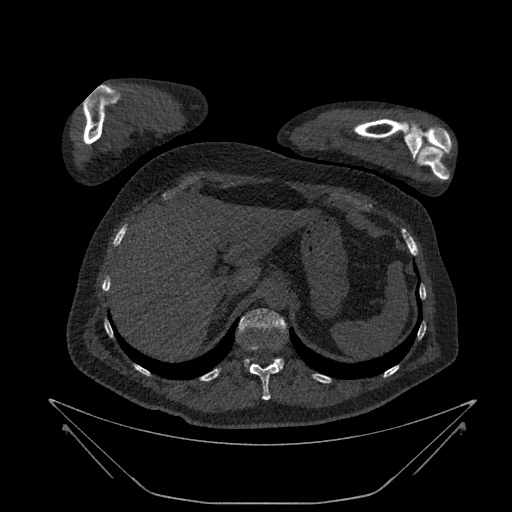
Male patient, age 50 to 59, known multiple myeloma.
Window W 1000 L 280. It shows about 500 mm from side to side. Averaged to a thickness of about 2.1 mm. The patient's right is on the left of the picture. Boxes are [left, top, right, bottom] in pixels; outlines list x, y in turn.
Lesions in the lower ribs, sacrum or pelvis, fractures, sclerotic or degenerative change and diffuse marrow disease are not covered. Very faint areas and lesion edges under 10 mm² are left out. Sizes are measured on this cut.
Transverse CT image of the body, standard (polyenergetic) image; low-dose, no contrast.
Region: thoracic and lumbar spine.
Levels in the slice: T12 and L1.
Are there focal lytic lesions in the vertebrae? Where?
No focal lytic lesion is marked on this image.